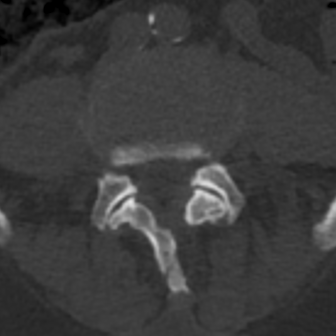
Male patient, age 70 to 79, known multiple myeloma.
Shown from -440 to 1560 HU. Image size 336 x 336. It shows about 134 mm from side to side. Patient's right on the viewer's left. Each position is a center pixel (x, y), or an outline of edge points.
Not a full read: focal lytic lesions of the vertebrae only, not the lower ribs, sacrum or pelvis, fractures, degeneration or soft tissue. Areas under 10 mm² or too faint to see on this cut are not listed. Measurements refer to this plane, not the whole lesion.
Axial CT of the spine, zoomed in, conventional image; low-dose, no contrast.
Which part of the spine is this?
Region: lumbar spine.
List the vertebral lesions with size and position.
No lytic lesion was outlined on this cut.